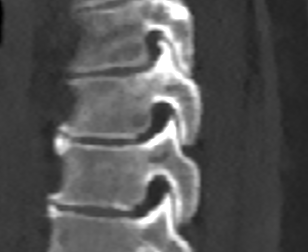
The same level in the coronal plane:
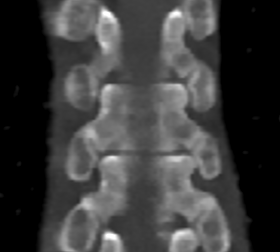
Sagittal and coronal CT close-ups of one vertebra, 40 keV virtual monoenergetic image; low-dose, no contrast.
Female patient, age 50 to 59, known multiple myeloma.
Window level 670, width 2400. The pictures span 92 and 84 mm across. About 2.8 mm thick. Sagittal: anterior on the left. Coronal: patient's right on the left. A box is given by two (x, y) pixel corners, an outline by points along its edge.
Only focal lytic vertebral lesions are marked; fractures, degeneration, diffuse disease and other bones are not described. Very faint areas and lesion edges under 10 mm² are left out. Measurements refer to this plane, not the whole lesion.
Thoracic spine.
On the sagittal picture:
| Finding | Size | Location |
|---|---|---|
| focal osteolytic lesion | 5 x 3 mm | (132, 115)-(147, 126) |
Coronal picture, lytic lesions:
| Finding | Size | Location |
|---|---|---|
| focal osteolytic lesion | 6 x 4 mm | (173, 124)-(189, 137) |
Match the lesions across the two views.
The lesion at (132, 115)-(147, 126) (sagittal) is the one at (173, 124)-(189, 137) (coronal): 5 mm front to back, 5 mm side to side, 4 mm tall.